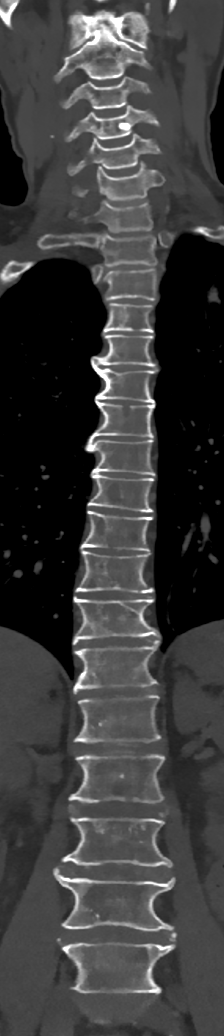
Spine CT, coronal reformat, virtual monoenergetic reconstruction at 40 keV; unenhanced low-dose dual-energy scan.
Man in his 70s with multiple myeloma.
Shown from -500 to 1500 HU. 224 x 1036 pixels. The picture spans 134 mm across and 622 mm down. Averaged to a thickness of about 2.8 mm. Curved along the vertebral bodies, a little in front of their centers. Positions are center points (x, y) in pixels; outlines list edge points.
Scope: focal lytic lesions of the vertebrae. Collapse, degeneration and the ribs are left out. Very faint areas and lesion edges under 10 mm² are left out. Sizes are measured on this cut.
Vertebrae in view: C1 to L5.
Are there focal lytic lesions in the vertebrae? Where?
5 by 3 mm focal osteolytic lesion, at center (89, 57). Focal osteolytic lesion, 12 by 4 mm, seen as 2 separate areas, of which the first was measured, center (105, 61) and center (106, 51). 5 by 3 mm focal osteolytic lesion, at center (96, 93). 9 by 7 mm focal osteolytic lesion, at center (137, 321). 11 by 8 mm focal osteolytic lesion, at center (113, 492). 4 by 3 mm focal osteolytic lesion, at center (134, 538).
In all, six focal osteolytic lesions on this image.